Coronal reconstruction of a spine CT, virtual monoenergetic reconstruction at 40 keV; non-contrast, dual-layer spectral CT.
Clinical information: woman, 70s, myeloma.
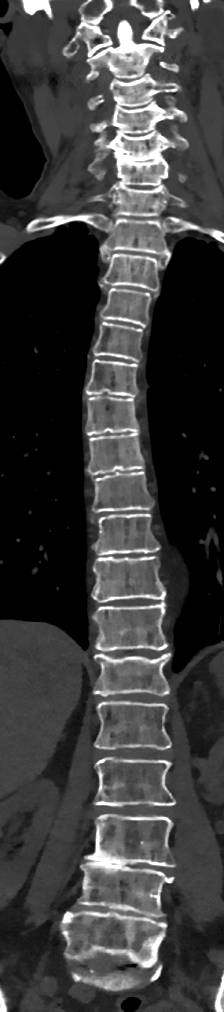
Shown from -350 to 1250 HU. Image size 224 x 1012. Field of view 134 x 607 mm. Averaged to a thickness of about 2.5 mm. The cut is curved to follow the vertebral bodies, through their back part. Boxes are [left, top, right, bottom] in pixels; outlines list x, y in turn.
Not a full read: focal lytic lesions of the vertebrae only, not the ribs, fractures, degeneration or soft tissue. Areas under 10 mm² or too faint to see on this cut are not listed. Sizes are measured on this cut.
The image shows C1 to L5.
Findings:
- 5 x 3 mm focal lytic lesion, at [94, 38, 101, 43].
- 15 x 5 mm focal lytic lesion, at [99, 328, 110, 351].
- 7 x 5 mm focal lytic lesion, at [95, 370, 102, 381].
- 11 x 5 mm focal lytic lesion, at [106, 404, 114, 421].
- 4 x 4 mm focal lytic lesion, at [96, 502, 102, 508].
- 11 x 5 mm focal lytic lesion, at [105, 709, 112, 726].
- 10 x 5 mm focal lytic lesion, at [154, 714, 161, 729].
- 8 x 4 mm focal lytic lesion, in 2 parts (size of the first), [104, 773, 110, 785] and [105, 789, 110, 795].
- 6 x 3 mm focal lytic lesion, at [139, 789, 144, 798].
- 6 x 4 mm focal lytic lesion, at [163, 795, 171, 801].
- 8 x 5 mm focal lytic lesion, at [106, 825, 114, 837].
- 20 x 10 mm focal lytic lesion, at [124, 821, 140, 852].
- 6 x 4 mm focal lytic lesion, at [120, 881, 127, 887].
- 8 x 6 mm focal lytic lesion, at [111, 924, 123, 933].
- 12 x 7 mm focal lytic lesion, at [132, 932, 146, 951].